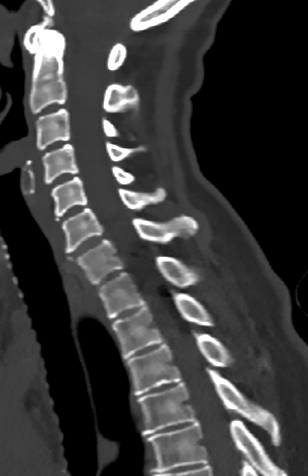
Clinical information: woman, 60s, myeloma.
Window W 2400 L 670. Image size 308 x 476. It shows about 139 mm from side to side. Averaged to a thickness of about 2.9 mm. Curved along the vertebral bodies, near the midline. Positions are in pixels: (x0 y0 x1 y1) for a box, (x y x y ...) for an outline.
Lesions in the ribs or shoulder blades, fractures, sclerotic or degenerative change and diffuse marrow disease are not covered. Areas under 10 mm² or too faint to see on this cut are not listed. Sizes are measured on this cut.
Sagittal CT reformat of the spine, virtual monoenergetic reconstruction at 40 keV; unenhanced low-dose dual-energy scan.
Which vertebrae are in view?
The image shows C1 to T6.
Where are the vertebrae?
C1: (24 20 125 69); C2: (31 30 138 112); C3: (37 109 116 149); C4: (44 142 129 182); C5: (52 166 134 220); C6: (63 188 164 252); C7: (76 216 197 283); T1: (99 257 197 317); T2: (113 293 211 357); T3: (128 334 229 394); T4: (139 371 279 444); T5: (148 420 286 475); T6: (159 463 257 475)
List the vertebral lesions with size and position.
No focal lytic lesion is marked on this image.